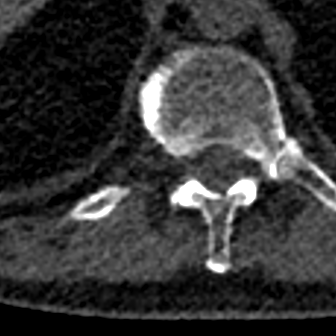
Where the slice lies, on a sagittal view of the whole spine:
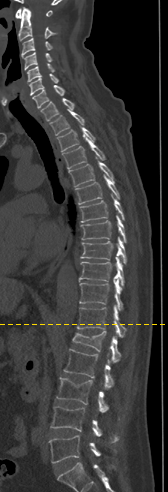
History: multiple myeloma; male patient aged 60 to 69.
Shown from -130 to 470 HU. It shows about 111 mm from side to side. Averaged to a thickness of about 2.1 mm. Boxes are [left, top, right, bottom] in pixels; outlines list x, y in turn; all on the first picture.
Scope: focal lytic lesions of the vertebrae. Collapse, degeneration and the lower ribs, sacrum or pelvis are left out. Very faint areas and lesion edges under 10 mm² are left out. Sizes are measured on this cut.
Top picture: axial CT slice, enlarged on the vertebra, standard (polyenergetic) image; non-contrast, dual-layer spectral CT.
This is T12.
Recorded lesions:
No lytic lesion was outlined on this cut.